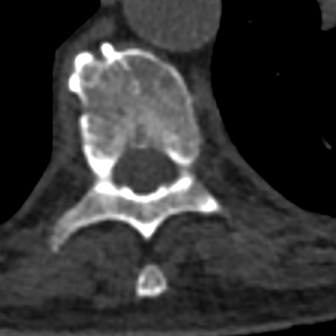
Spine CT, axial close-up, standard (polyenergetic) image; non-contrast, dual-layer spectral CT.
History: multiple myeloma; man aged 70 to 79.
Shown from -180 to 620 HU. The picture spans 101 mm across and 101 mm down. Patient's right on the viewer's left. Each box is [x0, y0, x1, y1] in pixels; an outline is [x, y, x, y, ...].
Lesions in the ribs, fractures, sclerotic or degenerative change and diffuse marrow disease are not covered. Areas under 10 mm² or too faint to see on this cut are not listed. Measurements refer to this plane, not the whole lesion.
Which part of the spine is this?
The slice lies in the thoracic spine.
Levels in the slice: T8 and T9.
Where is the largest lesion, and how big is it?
No focal lytic lesion is marked on this image.